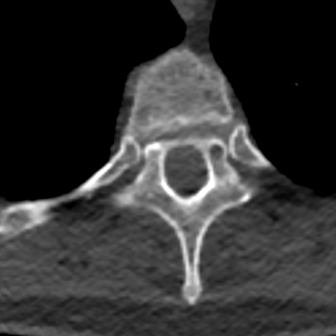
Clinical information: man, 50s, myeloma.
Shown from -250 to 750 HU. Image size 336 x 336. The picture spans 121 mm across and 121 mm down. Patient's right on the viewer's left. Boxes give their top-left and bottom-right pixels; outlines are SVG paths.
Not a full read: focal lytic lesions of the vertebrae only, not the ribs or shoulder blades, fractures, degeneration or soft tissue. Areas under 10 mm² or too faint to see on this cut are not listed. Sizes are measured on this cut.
Axial CT slice, enlarged on the vertebra, conventional reconstruction; low-dose, no contrast.
Thoracic spine.
Lesions:
Lytic lesion, 5 x 3 mm, at x1=205 y1=91 x2=217 y2=100. Lytic lesion, 5 x 4 mm, at x1=210 y1=145 x2=220 y2=157.
In all, two lytic lesions on this image.